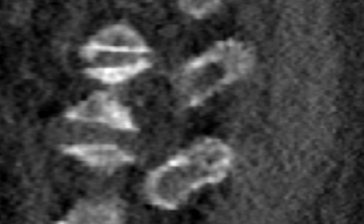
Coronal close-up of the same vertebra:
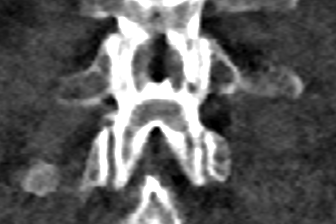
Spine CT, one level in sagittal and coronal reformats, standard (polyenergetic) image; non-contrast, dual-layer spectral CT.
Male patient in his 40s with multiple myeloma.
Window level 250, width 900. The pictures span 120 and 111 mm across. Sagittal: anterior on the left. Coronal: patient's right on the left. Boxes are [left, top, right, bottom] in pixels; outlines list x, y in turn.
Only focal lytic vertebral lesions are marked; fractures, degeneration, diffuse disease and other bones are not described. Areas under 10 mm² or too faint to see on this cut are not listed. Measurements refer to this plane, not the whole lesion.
Lumbar spine.
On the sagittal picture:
6 mm focal osteolytic lesion, at [87, 101, 96, 116].
10 mm focal osteolytic lesion, at [196, 64, 222, 87]; attenuation near -30 HU.
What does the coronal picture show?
- 9 mm focal osteolytic lesion, at [210, 63, 230, 87].
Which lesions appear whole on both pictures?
Sagittal [196, 64, 222, 87] matches coronal [210, 63, 230, 87]; AP 9 mm, transverse 7 mm, craniocaudal 8 mm.